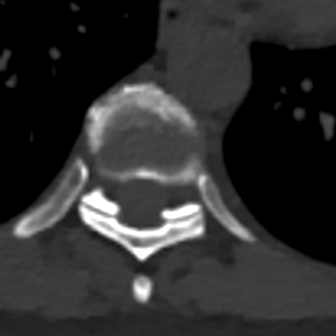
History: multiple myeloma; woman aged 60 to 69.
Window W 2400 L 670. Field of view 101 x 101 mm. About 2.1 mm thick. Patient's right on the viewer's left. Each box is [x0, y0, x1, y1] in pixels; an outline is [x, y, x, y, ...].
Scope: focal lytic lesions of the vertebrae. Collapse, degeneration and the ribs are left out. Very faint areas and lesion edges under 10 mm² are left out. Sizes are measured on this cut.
Axial CT of the spine, zoomed in, monoenergetic 40 keV image; low-dose, no contrast.
Thoracic spine.
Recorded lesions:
No focal lytic lesion is marked on this image.